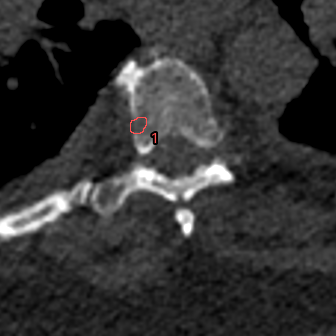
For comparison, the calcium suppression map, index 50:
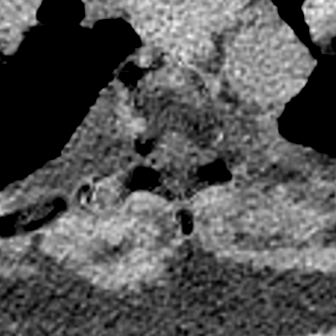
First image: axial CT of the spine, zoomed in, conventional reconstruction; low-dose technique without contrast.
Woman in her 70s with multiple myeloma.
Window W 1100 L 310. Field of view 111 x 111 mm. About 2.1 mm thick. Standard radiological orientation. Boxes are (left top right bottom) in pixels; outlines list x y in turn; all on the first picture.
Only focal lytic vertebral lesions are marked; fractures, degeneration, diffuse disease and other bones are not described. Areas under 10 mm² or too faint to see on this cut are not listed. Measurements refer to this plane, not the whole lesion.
The slice lies in the thoracic spine.
The vertebra's cross-section is at (93 59 234 216).
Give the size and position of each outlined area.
1. Focal osteolytic lesion, 6 x 4 mm, at (131 118 145 132).